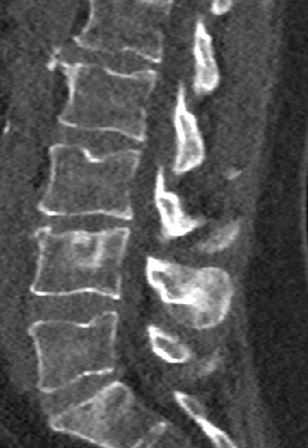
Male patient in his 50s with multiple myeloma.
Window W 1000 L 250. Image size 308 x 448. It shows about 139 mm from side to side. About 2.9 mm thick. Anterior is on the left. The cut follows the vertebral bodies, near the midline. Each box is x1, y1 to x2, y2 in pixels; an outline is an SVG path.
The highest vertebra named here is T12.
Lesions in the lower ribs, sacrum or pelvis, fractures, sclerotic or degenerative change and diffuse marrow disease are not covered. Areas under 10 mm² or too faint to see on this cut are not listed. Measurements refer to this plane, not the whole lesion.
Spine CT, sagittal reformat, standard (polyenergetic) image; unenhanced low-dose dual-energy scan.
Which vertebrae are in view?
Vertebrae in view: T12 to L5.
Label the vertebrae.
T12: x1=211 y1=0 x2=232 y2=12
L1: x1=74 y1=0 x2=219 y2=94
L2: x1=59 y1=63 x2=238 y2=177
L3: x1=37 y1=143 x2=238 y2=250
L4: x1=29 y1=226 x2=232 y2=328
L5: x1=29 y1=311 x2=209 y2=392
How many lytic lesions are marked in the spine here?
No lytic lesion was outlined on this cut.